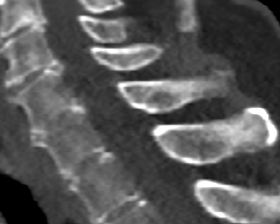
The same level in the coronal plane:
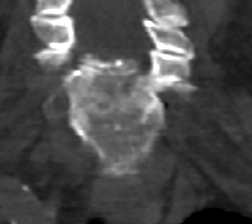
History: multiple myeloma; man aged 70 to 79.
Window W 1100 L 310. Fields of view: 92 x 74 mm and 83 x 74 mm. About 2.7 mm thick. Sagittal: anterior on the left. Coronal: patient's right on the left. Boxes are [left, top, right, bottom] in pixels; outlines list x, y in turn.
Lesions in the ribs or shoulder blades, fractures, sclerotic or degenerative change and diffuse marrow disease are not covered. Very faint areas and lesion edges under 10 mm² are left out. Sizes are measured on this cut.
Sagittal and coronal CT close-ups of one vertebra, conventional image; low-dose, no contrast.
Region: cervical and thoracic spine.
Centered on C7. Also in view: C4, C5, C6, T1 and T2.
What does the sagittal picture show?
4 x 3 mm focal lytic lesion, at [16, 44, 26, 56].
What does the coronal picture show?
No lytic lesion was outlined on this cut.